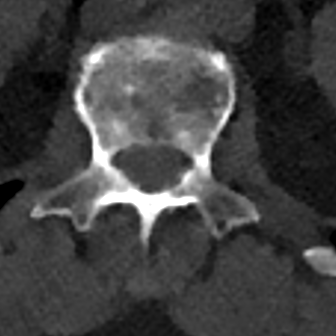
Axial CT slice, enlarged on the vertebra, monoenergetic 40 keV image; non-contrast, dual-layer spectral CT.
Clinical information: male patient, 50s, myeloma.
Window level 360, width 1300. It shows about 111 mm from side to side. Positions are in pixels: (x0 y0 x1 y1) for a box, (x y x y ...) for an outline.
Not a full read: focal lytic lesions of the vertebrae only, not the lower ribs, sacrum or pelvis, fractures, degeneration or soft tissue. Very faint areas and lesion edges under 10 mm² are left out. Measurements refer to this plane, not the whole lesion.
The slice lies in the lumbar spine.
Vertebra: (33 37 257 237).
Recorded lesions:
- 12 x 10 mm osteolytic lesion, outline (197 76 212 78 219 85 213 97 215 106 209 102 203 107 194 100 190 86 196 82).